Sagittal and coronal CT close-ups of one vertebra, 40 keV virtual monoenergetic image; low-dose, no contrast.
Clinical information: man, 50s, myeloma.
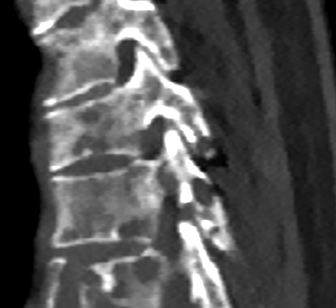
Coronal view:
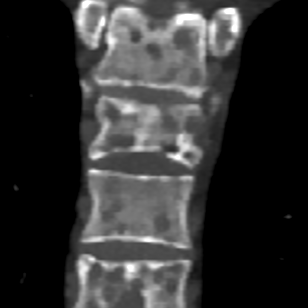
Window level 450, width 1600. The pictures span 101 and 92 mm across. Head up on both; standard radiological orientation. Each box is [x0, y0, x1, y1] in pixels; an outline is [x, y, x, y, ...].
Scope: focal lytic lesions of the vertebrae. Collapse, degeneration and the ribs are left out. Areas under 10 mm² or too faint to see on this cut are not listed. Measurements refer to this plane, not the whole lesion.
Thoracic spine.
The pictures are centered on T6. Neighbors in view: T4, T5, T7 and T8.
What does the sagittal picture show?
- 11 by 6 mm focal osteolytic lesion, at [73, 135, 107, 155].
- 6 by 4 mm focal osteolytic lesion, at [82, 107, 98, 123].
- 13 by 6 mm focal osteolytic lesion, outline [91, 204, 99, 204, 104, 208, 99, 214, 100, 218, 91, 222, 91, 236, 84, 237, 80, 233, 73, 237, 70, 235, 72, 232, 85, 224, 81, 212].
- 10 by 6 mm focal osteolytic lesion, at [118, 219, 149, 239].
- 7 by 4 mm focal osteolytic lesion, at [196, 180, 210, 202].
- Partly shown focal osteolytic lesion, at [56, 262, 127, 307].
- 8 by 6 mm focal osteolytic lesion, at [135, 256, 156, 283].
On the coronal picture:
- 7 by 5 mm focal osteolytic lesion, at [173, 32, 192, 50].
- 5 by 3 mm focal osteolytic lesion, at [189, 68, 198, 83].
- 10 by 5 mm focal osteolytic lesion, at [102, 134, 133, 151].
- 5 by 3 mm focal osteolytic lesion, at [105, 105, 119, 121].
- 6 by 4 mm focal osteolytic lesion, at [163, 116, 179, 131].
- 5 by 3 mm focal osteolytic lesion, at [184, 116, 195, 132].
- 7 by 4 mm focal osteolytic lesion, at [102, 200, 120, 219].
- 5 by 4 mm focal osteolytic lesion, at [154, 216, 169, 231].
- Partly shown focal osteolytic lesion, at [89, 264, 143, 307].
- 10 by 8 mm focal osteolytic lesion, at [154, 262, 182, 291].
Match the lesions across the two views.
The lesion at [73, 135, 107, 155] (sagittal) is the one at [102, 134, 133, 151] (coronal): 10 mm front to back, 9 mm side to side, 6 mm tall.
The lesion at [82, 107, 98, 123] (sagittal) is the one at [105, 105, 119, 121] (coronal): 5 mm front to back, 4 mm side to side, 5 mm tall.
The lesion at [70, 204, 104, 237] (sagittal) is the one at [102, 200, 120, 219] (coronal): 10 mm front to back, 6 mm side to side, 10 mm tall.